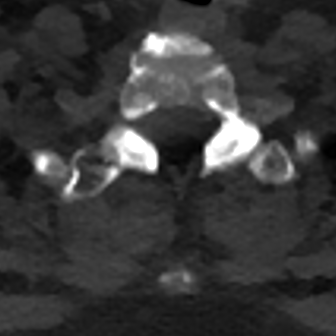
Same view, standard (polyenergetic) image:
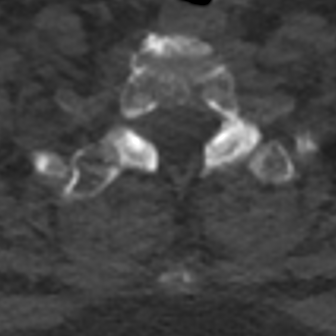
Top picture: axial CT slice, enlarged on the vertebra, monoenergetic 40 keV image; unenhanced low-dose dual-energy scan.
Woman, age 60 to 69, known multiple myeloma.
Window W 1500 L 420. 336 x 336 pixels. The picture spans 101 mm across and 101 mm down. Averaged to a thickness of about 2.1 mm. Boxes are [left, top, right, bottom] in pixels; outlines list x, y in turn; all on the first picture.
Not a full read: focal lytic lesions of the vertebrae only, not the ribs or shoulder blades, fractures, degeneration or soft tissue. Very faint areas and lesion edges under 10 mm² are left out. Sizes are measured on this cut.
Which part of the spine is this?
The slice lies in the cervical and thoracic spine.
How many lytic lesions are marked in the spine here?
One focal lytic lesion.
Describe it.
0.6 x 0.2 cm focal lytic lesion, at [193, 83, 201, 104].